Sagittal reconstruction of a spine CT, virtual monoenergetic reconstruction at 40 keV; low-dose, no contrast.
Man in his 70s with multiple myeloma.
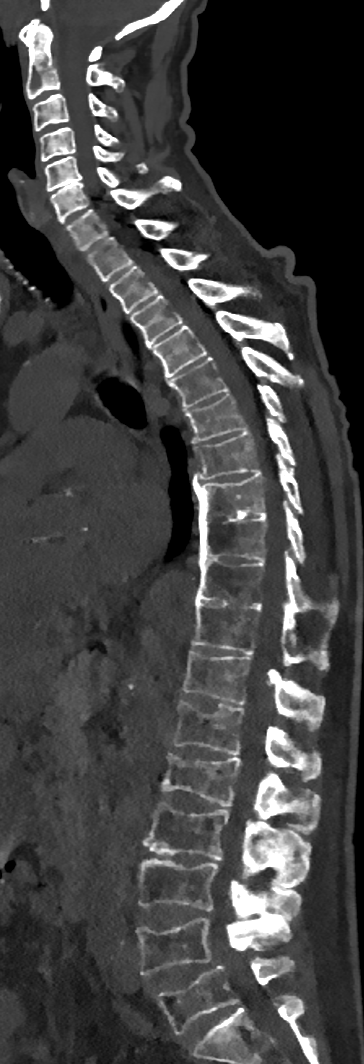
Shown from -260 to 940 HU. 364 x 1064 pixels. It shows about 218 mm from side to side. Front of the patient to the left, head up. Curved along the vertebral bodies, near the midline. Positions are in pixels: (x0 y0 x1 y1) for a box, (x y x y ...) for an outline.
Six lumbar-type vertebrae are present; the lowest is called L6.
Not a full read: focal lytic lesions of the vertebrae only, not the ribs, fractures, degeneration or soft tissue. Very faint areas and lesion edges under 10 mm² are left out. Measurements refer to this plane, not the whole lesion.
Vertebrae in view: C1 to L6.
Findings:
- Focal lytic lesion, 1.5 x 0.7 cm, at (30 65 41 89).
- Focal lytic lesion, 1.0 x 0.2 cm, at (44 138 47 154).
- Focal lytic lesion, 0.6 x 0.4 cm, at (50 168 57 175).
- Focal lytic lesion, 0.5 x 0.3 cm, at (60 208 67 214).
- Focal lytic lesion, 0.6 x 0.3 cm, at (94 225 101 232).
- Focal lytic lesion, 0.8 x 0.5 cm, at (212 455 222 465).
- Focal lytic lesion, 1.3 x 0.9 cm, at (212 489 227 510).
- Focal lytic lesion, 2.5 x 1.8 cm, seen as 2 separate areas, of which the first was measured, outline (212 564 229 568 232 571 233 576 237 576 240 573 244 573 246 575 241 579 237 577 229 579 232 587 236 587 240 590 236 595 230 593 225 588 215 590 212 593 209 591 208 585 211 580 207 579 207 573) and (208 523 236 553).
- Focal lytic lesion, 1.1 x 0.7 cm, at (220 609 236 624).
- Focal lytic lesion, 1.2 x 0.9 cm, at (233 636 251 650).
- Focal lytic lesion, 1.3 x 0.9 cm, at (192 666 211 682).
- Focal lytic lesion, 0.5 x 0.3 cm, at (182 720 189 725).
- Focal lytic lesion, 2.5 x 1.9 cm, seen as 2 separate areas, of which the first was measured, outline (156 867 166 867 171 871 174 871 175 873 171 879 174 879 175 886 170 892 170 897 160 896 158 899 155 898 151 901 147 901 145 900 145 897 149 892 145 889 146 886 143 883 146 874 149 872 148 870 150 868 155 869) and (186 870 207 901).
- Focal lytic lesion, 1.0 x 0.6 cm, at (158 936 170 950).
- Focal lytic lesion, 1.9 x 1.0 cm, at (185 929 205 959).
- Focal lytic lesion, 1.1 x 0.7 cm, seen as 2 separate areas, of which the first was measured, (164 996 175 1013) and (174 1014 186 1023).
- Focal lytic lesion, 1.5 x 1.0 cm, at (209 981 228 1002).